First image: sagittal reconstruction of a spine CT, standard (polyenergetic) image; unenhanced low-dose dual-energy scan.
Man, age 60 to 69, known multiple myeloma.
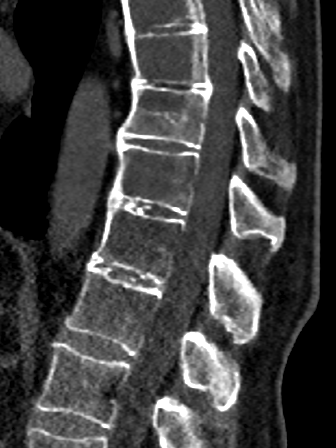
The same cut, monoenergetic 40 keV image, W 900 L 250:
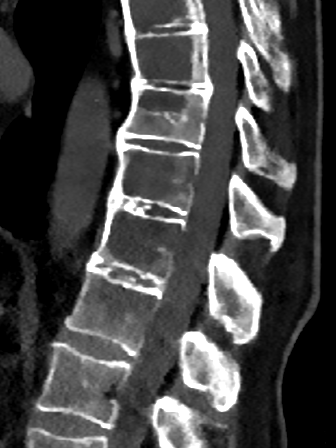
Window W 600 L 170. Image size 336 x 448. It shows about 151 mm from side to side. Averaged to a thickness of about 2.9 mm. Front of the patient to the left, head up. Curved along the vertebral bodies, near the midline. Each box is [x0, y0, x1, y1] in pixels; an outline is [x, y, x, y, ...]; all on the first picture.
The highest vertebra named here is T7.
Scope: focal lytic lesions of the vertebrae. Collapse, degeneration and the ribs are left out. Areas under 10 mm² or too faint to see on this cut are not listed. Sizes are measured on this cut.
Levels shown: T7 to L3.
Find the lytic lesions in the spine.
Focal osteolytic lesion, partly shown, outline [129, 0, 183, 0, 187, 11, 184, 15, 175, 17, 170, 22, 152, 26, 135, 26, 132, 21]. Focal osteolytic lesion, 3.0 x 2.0 cm, outline [153, 37, 191, 39, 189, 79, 158, 82, 156, 78, 145, 78, 140, 73, 136, 40]. 2.2 x 0.9 cm focal osteolytic lesion, at [138, 90, 186, 111]. 3.7 x 2.4 cm focal osteolytic lesion, outline [128, 151, 180, 159, 193, 156, 193, 183, 186, 183, 184, 169, 170, 178, 170, 182, 178, 187, 189, 188, 189, 193, 178, 193, 178, 199, 186, 203, 185, 208, 171, 205, 163, 199, 125, 194, 123, 180, 129, 163]. 3.4 x 2.3 cm focal osteolytic lesion, outline [118, 212, 179, 224, 180, 230, 174, 232, 174, 250, 169, 250, 165, 243, 158, 243, 153, 250, 161, 256, 150, 264, 143, 257, 134, 258, 131, 264, 116, 258, 108, 249, 108, 237, 112, 220]. 3.7 x 2.5 cm focal osteolytic lesion, outline [93, 274, 127, 290, 156, 297, 150, 325, 139, 341, 134, 342, 132, 335, 125, 338, 120, 334, 108, 334, 98, 327, 93, 330, 80, 327, 79, 322, 84, 317, 84, 296].
In all, six focal osteolytic lesions on this image.